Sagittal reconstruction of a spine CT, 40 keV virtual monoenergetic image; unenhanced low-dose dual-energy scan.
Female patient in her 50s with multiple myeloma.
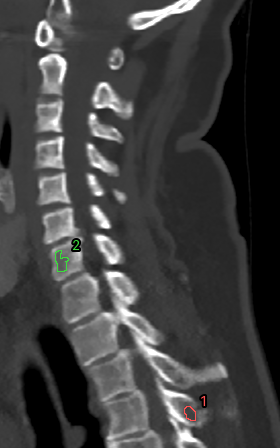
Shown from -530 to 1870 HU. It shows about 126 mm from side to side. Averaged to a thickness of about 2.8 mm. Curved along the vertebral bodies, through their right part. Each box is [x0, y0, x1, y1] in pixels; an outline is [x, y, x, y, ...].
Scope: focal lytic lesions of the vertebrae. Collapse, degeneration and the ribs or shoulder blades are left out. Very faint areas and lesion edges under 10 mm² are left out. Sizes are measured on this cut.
Vertebrae in view: C1 to T5.
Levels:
C1: [36, 20, 122, 68]; C2: [39, 54, 133, 118]; C3: [36, 99, 122, 142]; C4: [36, 137, 118, 174]; C5: [38, 173, 124, 205]; C6: [42, 205, 110, 242]; C7: [50, 234, 120, 279]; T1: [62, 270, 135, 322]; T2: [70, 298, 157, 366]; T3: [89, 337, 225, 400]; T4: [105, 385, 204, 439]; T5: [109, 419, 205, 447]
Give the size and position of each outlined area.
1. Lytic lesion, 6 x 4 mm, at [185, 407, 194, 419].
2. Lytic lesion, 9 x 5 mm, at [56, 251, 67, 270].